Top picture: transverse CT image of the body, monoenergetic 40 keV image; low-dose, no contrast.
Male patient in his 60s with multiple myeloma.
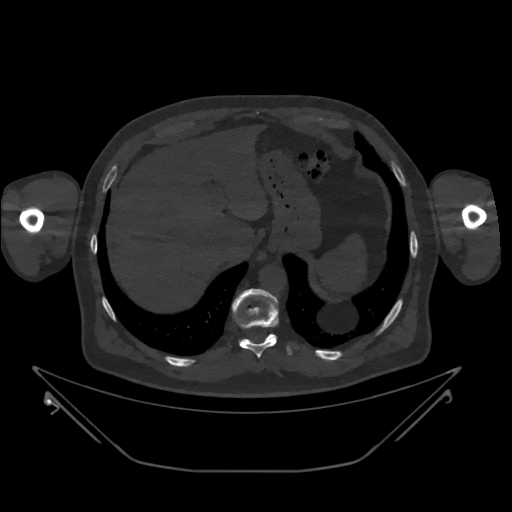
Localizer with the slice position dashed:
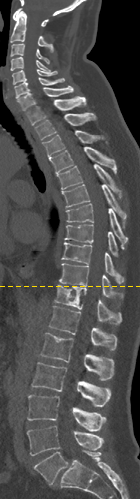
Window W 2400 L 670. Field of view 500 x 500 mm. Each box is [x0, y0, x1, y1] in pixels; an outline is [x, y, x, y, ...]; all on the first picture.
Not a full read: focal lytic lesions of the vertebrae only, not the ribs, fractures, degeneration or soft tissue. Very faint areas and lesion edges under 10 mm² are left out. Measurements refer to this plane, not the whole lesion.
Levels in the slice: T10 and T11.
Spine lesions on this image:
No lytic lesion was outlined on this cut.